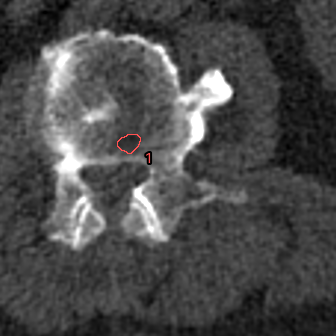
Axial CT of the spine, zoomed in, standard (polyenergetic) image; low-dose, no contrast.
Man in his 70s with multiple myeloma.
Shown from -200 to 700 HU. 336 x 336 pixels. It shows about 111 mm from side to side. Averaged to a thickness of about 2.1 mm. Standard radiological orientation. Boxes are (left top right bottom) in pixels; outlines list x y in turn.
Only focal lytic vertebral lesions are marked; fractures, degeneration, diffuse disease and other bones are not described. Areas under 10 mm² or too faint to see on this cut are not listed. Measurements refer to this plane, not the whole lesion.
Lumbar spine.
The slice cuts parts of L1 and L2.
The vertebra's cross-section is at (44 29 244 242).
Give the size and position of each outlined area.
1. Osteolytic lesion, 0.7 x 0.5 cm, at (118 135 139 152).